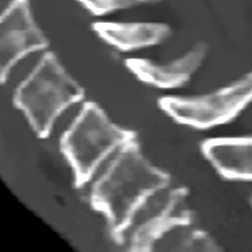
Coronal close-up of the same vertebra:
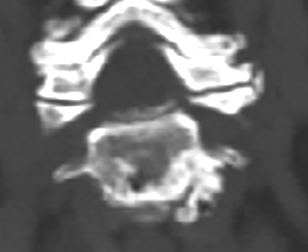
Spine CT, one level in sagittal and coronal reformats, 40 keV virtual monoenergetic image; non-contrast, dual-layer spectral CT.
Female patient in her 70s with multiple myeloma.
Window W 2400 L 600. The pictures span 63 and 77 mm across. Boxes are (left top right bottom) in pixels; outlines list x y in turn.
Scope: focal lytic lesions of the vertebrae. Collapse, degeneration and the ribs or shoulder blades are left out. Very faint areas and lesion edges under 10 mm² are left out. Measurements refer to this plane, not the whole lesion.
Region: cervical and thoracic spine.
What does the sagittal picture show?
9 mm osteolytic lesion, outline (80 132 96 147 100 139 107 139 106 145 100 147 89 161 80 159 81 152 72 142 73 136). Osteolytic lesion, 14 mm, outline (135 167 142 168 157 180 149 182 136 195 127 198 124 201 125 211 117 216 111 207 111 193 132 179).
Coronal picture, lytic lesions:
Osteolytic lesion, 13 mm, outline (156 148 165 152 168 160 165 171 157 181 149 180 138 189 132 189 128 177 142 167 140 160).
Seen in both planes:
Sagittal (72 132 107 161) matches coronal (128 148 168 189).